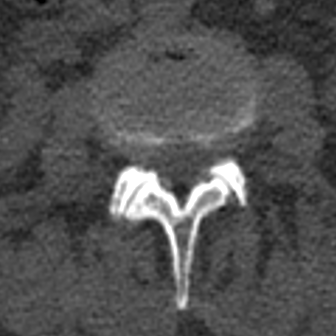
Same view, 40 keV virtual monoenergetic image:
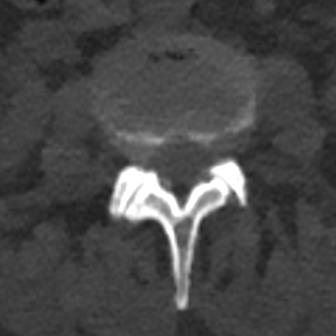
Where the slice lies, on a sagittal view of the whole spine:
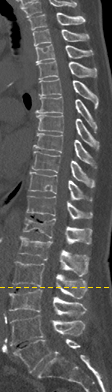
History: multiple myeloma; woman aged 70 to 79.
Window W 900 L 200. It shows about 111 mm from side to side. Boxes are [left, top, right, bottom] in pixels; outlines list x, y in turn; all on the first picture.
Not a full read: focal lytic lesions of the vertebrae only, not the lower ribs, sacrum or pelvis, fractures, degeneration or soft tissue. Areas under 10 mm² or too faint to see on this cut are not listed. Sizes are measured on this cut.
Top picture: axial CT of the spine, zoomed in, virtual monoenergetic reconstruction at 80 keV; low-dose, no contrast.
Levels in the slice: L2 and L3.
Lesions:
No lytic lesion was outlined on this cut.